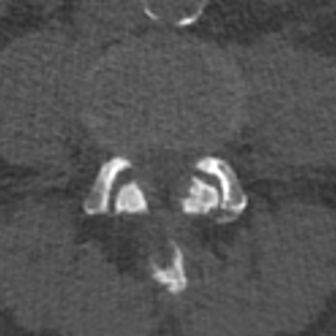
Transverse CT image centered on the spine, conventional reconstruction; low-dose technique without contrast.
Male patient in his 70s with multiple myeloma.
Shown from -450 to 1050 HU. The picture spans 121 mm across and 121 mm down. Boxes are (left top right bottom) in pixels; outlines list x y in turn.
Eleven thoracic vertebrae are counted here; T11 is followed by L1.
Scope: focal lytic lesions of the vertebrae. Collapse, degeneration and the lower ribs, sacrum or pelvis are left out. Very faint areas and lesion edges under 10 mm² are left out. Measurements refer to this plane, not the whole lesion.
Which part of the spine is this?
Lumbar spine.
Levels in the slice: L4 and L5.
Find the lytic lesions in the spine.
No lytic lesion is recorded on this cut.